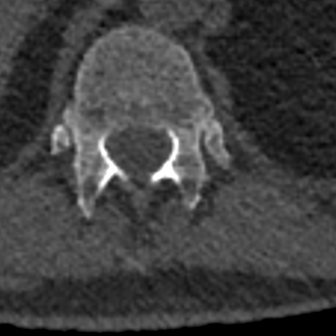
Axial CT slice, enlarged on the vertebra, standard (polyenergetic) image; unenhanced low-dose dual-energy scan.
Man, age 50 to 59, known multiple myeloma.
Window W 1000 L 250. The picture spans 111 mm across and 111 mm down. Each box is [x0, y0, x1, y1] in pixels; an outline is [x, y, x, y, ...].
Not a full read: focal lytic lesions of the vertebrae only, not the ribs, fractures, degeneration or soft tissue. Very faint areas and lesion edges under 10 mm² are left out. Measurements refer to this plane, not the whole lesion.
The slice lies in the thoracic spine.
Spine lesions on this image:
0.6 x 0.5 cm focal lytic lesion, at [87, 107, 103, 121].
In all, one focal lytic lesion on this image.